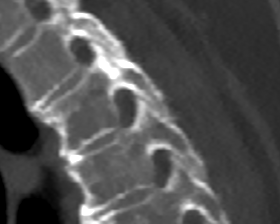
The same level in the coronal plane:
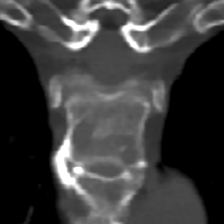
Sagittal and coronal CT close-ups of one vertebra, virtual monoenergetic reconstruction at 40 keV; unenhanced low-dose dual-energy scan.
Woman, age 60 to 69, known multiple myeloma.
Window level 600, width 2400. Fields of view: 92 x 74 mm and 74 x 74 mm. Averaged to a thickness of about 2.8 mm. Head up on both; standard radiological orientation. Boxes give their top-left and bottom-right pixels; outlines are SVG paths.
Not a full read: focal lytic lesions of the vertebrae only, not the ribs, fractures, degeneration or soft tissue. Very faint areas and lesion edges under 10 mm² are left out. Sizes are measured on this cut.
The pictures show the thoracic spine.
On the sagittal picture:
- 11 x 9 mm osteolytic lesion, outline M71 112H80L82 118L92 120L90 128L94 131L88 138L80 137L72 143L68 141V118Z.
- Partly shown osteolytic lesion, at x1=148 y1=215 x2=176 y2=223.
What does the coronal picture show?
11 x 6 mm osteolytic lesion, outline M79 124L94 126L89 145L82 154L76 153L73 144V132Z.
9 x 6 mm osteolytic lesion, outline M110 184L120 185V195L115 203L105 196H97L94 192Z.
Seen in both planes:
The lesion at x1=68 y1=112 x2=94 y2=143 (sagittal) is the one at x1=73 y1=124 x2=94 y2=154 (coronal): 9 mm front to back, 7 mm side to side, 10 mm tall.